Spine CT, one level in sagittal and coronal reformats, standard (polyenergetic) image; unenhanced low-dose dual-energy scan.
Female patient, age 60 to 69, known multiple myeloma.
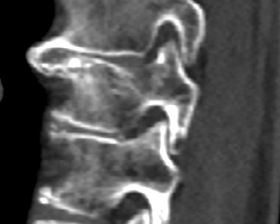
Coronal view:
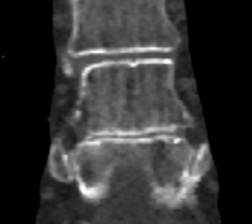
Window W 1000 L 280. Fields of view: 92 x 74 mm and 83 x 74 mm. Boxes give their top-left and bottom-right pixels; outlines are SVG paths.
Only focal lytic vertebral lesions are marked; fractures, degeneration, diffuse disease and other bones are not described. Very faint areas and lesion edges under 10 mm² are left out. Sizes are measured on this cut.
Thoracic spine.
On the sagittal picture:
Osteolytic lesion, 9 x 5 mm, at x1=117 y1=34 x2=141 y2=50. Osteolytic lesion, 9 x 7 mm, at x1=113 y1=102 x2=136 y2=126; about 40 HU inside. Osteolytic lesion, 22 x 8 mm, outline M102 154L105 160L112 163L115 171L131 167L142 175L148 168L154 166L165 175L146 177L142 181H133L129 176H101L99 174L105 167Z; about 10 HU inside.
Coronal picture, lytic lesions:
Osteolytic lesion, 6 x 4 mm, at x1=100 y1=31 x2=113 y2=48. Osteolytic lesion, 9 x 4 mm, at x1=76 y1=101 x2=88 y2=126. 7 x 4 mm osteolytic lesion, at x1=88 y1=76 x2=102 y2=94. 7 x 4 mm osteolytic lesion, at x1=153 y1=67 x2=165 y2=88. Osteolytic lesion, 4 x 4 mm, at x1=82 y1=167 x2=93 y2=180. Osteolytic lesion, 15 x 7 mm, at x1=150 y1=140 x2=173 y2=183; about 40 HU inside.
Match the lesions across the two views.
Sagittal x1=113 y1=102 x2=136 y2=126 matches coronal x1=76 y1=101 x2=88 y2=126; AP 8 mm, transverse 4 mm, craniocaudal 8 mm.
The lesion at x1=99 y1=154 x2=165 y2=181 (sagittal) is the one at x1=82 y1=167 x2=93 y2=180 (coronal): 22 mm front to back, 4 mm side to side, 9 mm tall.